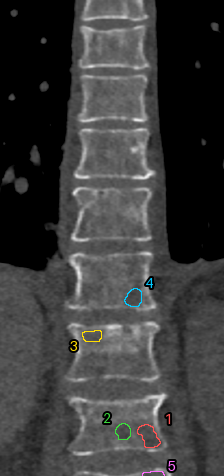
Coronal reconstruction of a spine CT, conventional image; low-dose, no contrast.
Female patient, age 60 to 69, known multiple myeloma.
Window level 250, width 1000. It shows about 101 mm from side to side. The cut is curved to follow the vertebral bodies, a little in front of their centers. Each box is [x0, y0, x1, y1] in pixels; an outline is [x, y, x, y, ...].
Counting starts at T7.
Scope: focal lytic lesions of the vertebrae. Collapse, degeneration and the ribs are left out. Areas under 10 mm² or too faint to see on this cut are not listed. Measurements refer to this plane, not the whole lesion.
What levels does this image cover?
The image shows T7 to L3.
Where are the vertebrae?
T7: [82, 0, 146, 20]
T8: [78, 26, 148, 68]
T9: [78, 75, 146, 122]
T10: [73, 128, 153, 178]
T11: [71, 188, 150, 241]
T12: [65, 253, 155, 310]
L1: [65, 322, 159, 381]
L2: [69, 394, 166, 454]
L3: [74, 468, 170, 475]
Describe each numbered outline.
1. 11 mm lytic lesion, at [138, 425, 159, 446].
2. 7 mm lytic lesion, at [116, 424, 129, 438].
3. 8 mm lytic lesion, at [83, 331, 100, 340].
4. 8 mm lytic lesion, at [125, 289, 140, 305].
5. Partly shown lytic lesion, at [143, 472, 163, 475].